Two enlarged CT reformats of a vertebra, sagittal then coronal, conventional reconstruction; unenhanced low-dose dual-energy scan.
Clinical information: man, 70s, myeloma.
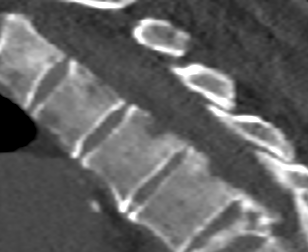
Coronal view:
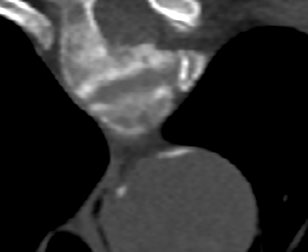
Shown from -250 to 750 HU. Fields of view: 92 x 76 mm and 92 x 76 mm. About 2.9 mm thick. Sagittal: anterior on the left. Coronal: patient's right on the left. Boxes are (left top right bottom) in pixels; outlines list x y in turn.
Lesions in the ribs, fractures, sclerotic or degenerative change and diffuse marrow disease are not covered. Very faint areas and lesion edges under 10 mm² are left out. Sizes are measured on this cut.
Thoracic spine.
The pictures are centered on T3. Neighbors in view: T2, T4, T5, T6 and T7.
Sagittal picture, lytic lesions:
- Osteolytic lesion, 6 mm, at (41 112 59 125).
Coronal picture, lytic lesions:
- Osteolytic lesion, 5 mm, at (136 112 151 125).
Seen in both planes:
The lesion at (41 112 59 125) (sagittal) is the one at (136 112 151 125) (coronal).